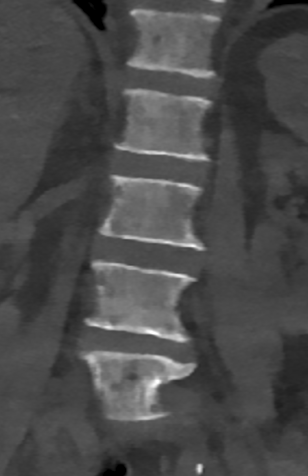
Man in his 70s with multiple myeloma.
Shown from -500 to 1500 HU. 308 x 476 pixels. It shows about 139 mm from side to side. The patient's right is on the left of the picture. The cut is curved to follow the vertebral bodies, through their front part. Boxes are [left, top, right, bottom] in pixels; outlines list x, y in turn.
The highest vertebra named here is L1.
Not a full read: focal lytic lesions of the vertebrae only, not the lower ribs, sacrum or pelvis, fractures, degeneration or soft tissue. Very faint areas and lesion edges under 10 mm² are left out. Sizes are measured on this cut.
Spine CT, coronal reformat, 40 keV virtual monoenergetic image; non-contrast, dual-layer spectral CT.
Vertebrae in view: L1 to L5.
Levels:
L1: [128, 9, 219, 76]
L2: [116, 90, 210, 159]
L3: [100, 176, 204, 248]
L4: [88, 261, 193, 340]
L5: [84, 352, 194, 419]
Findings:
Osteolytic lesion, 5 x 3 mm, at [153, 36, 160, 44].
Summary: one osteolytic lesion.